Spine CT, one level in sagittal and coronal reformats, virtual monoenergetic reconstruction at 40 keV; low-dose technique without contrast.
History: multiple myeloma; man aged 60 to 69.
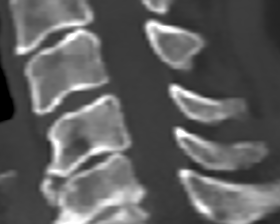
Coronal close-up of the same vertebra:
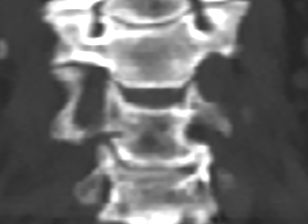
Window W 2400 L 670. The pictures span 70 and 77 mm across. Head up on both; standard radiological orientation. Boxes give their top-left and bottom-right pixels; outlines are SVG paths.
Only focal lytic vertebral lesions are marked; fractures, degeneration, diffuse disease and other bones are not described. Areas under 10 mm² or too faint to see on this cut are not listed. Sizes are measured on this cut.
Region: cervical spine.
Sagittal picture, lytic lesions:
[{"label": "focal lytic lesion", "size": "5 by 3 mm", "location": "x1=44 y1=53 x2=59 y2=68"},
{"label": "focal lytic lesion", "size": "8 by 6 mm", "location": "x1=63 y1=132 x2=88 y2=164"}]
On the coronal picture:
[{"label": "focal lytic lesion", "size": "11 by 7 mm", "location": "x1=134 y1=122 x2=166 y2=156"}]
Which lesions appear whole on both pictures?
The lesion at x1=63 y1=132 x2=88 y2=164 (sagittal) is the one at x1=134 y1=122 x2=166 y2=156 (coronal): 6 mm front to back, 8 mm side to side, 9 mm tall.